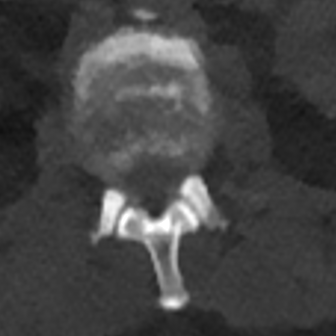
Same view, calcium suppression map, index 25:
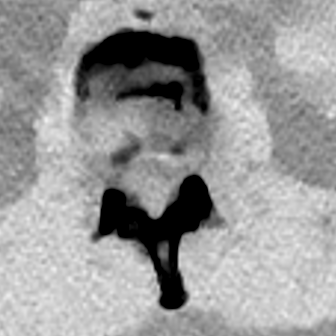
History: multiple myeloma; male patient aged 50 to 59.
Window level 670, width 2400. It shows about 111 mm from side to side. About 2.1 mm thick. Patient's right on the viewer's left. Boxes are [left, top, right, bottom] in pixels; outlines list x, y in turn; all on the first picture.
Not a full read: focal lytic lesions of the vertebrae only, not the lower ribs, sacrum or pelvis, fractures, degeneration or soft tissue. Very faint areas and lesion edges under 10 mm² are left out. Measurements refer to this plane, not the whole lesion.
Top picture: axial CT of the spine, zoomed in, monoenergetic 40 keV image; low-dose technique without contrast.
Lumbar spine.
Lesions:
No lytic lesion was outlined on this cut.